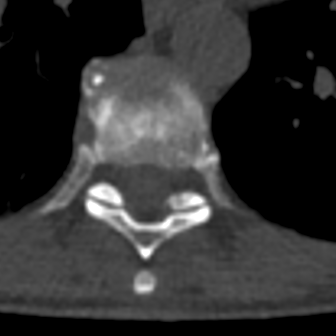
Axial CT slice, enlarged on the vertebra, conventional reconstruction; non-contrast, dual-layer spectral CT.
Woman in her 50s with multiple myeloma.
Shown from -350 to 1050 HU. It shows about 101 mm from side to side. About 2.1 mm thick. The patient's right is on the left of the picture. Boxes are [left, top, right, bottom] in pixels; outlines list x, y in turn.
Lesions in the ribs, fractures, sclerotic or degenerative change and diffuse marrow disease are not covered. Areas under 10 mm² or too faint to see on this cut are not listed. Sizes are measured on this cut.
Thoracic spine.
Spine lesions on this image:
No lytic lesion was outlined on this cut.